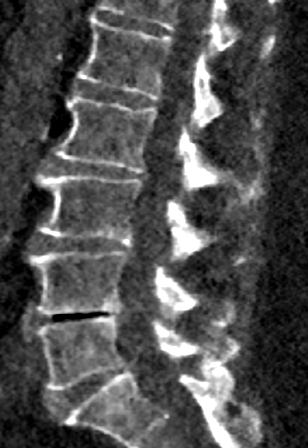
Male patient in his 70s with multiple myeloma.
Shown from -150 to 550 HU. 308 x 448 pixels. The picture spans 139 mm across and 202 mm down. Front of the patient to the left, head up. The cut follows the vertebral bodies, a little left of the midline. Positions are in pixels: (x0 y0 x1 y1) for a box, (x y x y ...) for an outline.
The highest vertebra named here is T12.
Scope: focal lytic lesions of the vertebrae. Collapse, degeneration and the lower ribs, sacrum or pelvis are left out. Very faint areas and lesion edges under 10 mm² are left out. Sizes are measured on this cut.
Spine CT, sagittal reformat, conventional image; low-dose technique without contrast.
Levels shown: T12 to L5.
Vertebrae:
T12: (98 0 274 53)
L1: (78 15 220 127)
L2: (55 97 257 203)
L3: (37 175 244 264)
L4: (28 252 233 325)
L5: (39 317 237 389)
Lesions:
| Label | Size on this cut | Position |
|---|---|---|
| focal lytic lesion | partly visible | (142 0 157 11) |
| focal lytic lesion | 9 by 3 mm | (54 266 61 285) |